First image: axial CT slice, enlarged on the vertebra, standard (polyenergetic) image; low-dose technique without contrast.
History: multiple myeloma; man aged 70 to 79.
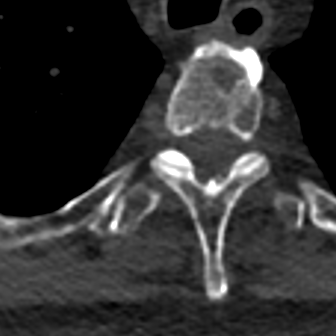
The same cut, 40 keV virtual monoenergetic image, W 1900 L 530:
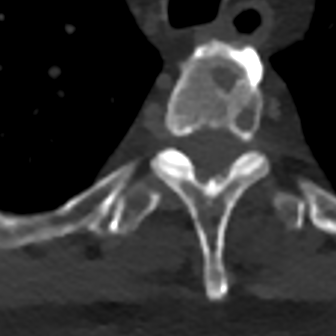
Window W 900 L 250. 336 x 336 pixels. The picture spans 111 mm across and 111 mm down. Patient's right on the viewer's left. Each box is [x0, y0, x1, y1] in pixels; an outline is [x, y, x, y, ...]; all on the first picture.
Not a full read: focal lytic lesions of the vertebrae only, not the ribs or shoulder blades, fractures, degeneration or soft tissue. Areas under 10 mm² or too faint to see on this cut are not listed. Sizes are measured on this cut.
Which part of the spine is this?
Thoracic spine.
Levels in the slice: T3 and T4.
Vertebra: [153, 41, 268, 298].
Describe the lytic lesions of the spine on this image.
Focal osteolytic lesion, 0.9 x 0.7 cm, outline [214, 68, 228, 68, 237, 74, 238, 77, 229, 90, 215, 83, 212, 77].
Focal osteolytic lesion, 0.8 x 0.6 cm, outline [246, 107, 253, 112, 253, 124, 248, 129, 240, 129, 236, 125, 236, 117].